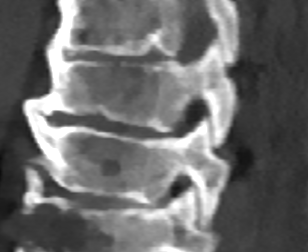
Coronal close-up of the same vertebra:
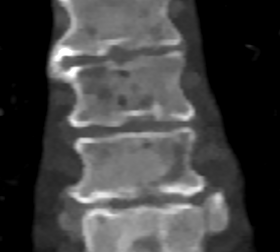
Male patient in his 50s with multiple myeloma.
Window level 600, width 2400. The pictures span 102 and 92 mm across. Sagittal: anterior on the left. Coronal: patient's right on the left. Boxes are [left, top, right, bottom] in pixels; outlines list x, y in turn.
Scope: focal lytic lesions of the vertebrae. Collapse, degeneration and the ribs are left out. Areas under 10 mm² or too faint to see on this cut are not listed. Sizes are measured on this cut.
Spine CT, one level in sagittal and coronal reformats, monoenergetic 40 keV image; unenhanced low-dose dual-energy scan.
Thoracic spine.
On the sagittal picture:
Osteolytic lesion, 5 by 3 mm, at [79, 30, 90, 41].
Osteolytic lesion, 11 by 4 mm, at [112, 65, 143, 78].
Osteolytic lesion, 5 by 3 mm, at [124, 91, 137, 102].
Osteolytic lesion, 7 by 5 mm, at [103, 160, 119, 175].
Osteolytic lesion, partly visible, outline [45, 203, 55, 206, 62, 214, 71, 211, 79, 215, 87, 221, 88, 226, 112, 237, 113, 242, 107, 251, 48, 251, 35, 245, 35, 222, 32, 217, 35, 209].
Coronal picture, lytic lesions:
- Osteolytic lesion, 5 by 3 mm, at [97, 88, 111, 98].
- Osteolytic lesion, 13 by 6 mm, outline [175, 144, 181, 145, 184, 150, 182, 163, 185, 168, 180, 177, 175, 180, 166, 180, 163, 176, 174, 163].
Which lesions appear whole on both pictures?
The lesion at [124, 91, 137, 102] (sagittal) is the one at [97, 88, 111, 98] (coronal): 4 mm front to back, 5 mm side to side, 4 mm tall.